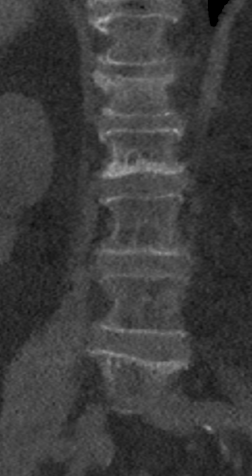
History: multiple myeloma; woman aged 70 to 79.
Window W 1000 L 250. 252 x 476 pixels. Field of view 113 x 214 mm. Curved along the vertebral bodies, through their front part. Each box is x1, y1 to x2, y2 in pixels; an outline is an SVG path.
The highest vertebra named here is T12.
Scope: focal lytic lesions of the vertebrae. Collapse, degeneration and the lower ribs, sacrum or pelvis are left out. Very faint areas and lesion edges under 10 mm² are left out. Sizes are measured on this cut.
Spine CT, coronal reformat, 120 keV virtual monoenergetic image; non-contrast, dual-layer spectral CT.
Vertebrae in view: T12 to L5.
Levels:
T12: x1=88 y1=13 x2=177 y2=65
L1: x1=93 y1=72 x2=173 y2=117
L2: x1=99 y1=128 x2=183 y2=177
L3: x1=101 y1=194 x2=185 y2=254
L4: x1=99 y1=273 x2=187 y2=335
L5: x1=91 y1=350 x2=185 y2=405
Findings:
6 mm focal osteolytic lesion, at x1=144 y1=105 x2=157 y2=112. 5 mm focal osteolytic lesion, at x1=120 y1=236 x2=129 y2=243.
Total: two focal osteolytic lesions. The largest measures 6 mm.